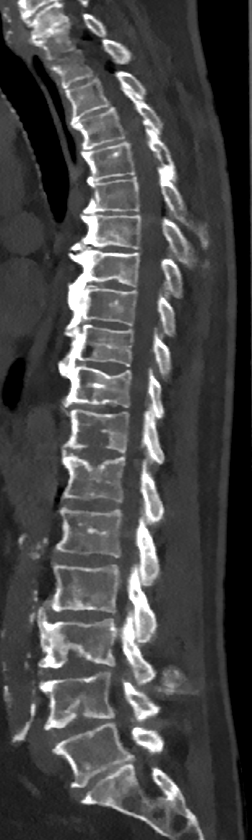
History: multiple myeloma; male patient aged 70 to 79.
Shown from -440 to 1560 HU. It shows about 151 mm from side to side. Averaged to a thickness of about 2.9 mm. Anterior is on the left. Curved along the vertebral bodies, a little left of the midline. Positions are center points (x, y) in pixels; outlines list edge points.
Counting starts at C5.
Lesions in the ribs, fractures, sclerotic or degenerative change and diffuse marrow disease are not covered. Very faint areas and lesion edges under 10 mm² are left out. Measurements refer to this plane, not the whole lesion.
Sagittal CT reformat of the spine, monoenergetic 40 keV image; unenhanced low-dose dual-energy scan.
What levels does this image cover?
The image shows C5 to L5.
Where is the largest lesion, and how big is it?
2.5 x 1.8 cm focal osteolytic lesion, at center (92, 429).
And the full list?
- 1.0 x 0.3 cm focal osteolytic lesion, at center (95, 91).
- 1.6 x 0.7 cm focal osteolytic lesion, at center (90, 344).
- 1.8 x 0.7 cm focal osteolytic lesion, at center (86, 384).
- 2.5 x 1.8 cm focal osteolytic lesion, at center (92, 429).
- 0.8 x 0.5 cm focal osteolytic lesion, at center (71, 544).
- 1.0 x 0.7 cm focal osteolytic lesion, at center (66, 578).
- 1.1 x 0.8 cm focal osteolytic lesion, at center (78, 689).